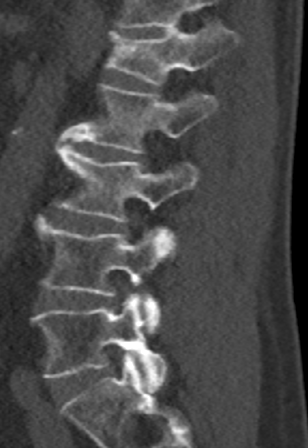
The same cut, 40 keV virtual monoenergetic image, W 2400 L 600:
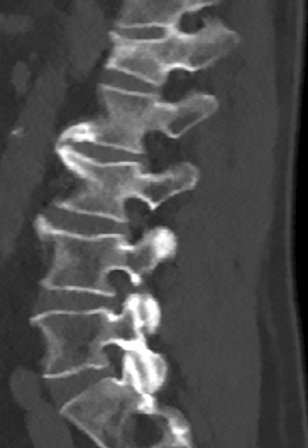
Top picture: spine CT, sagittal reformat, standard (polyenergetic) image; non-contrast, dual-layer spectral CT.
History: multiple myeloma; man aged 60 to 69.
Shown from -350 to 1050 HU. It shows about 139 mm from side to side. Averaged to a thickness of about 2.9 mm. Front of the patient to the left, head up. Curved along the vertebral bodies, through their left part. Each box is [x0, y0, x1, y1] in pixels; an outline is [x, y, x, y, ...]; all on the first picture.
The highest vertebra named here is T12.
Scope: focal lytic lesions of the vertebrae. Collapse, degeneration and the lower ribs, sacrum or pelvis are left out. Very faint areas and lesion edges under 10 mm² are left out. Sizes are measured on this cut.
Levels shown: T12 to L5.
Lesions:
- 5 x 4 mm focal lytic lesion, at [79, 344, 87, 353].